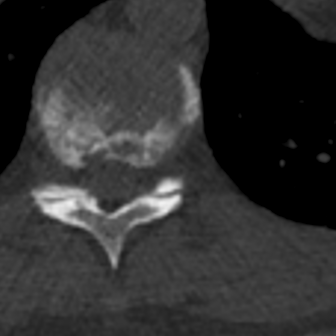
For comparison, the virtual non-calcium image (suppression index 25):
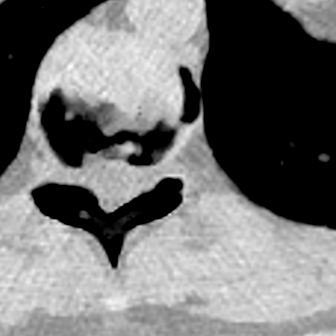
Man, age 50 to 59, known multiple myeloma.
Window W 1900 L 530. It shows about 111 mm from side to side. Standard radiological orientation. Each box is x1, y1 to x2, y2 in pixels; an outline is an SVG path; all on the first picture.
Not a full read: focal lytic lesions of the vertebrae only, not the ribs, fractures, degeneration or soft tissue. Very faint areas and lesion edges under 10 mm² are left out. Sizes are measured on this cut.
Top picture: spine CT, axial close-up, conventional image; low-dose technique without contrast.
Thoracic spine.
The slice cuts parts of T11 and T12.
Vertebra: x1=35 y1=66 x2=199 y2=268.
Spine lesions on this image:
| Finding | Size | Location |
|---|---|---|
| lytic lesion | 7 by 4 mm | x1=82 y1=154 x2=102 y2=167 |
| lytic lesion | 7 by 4 mm | x1=118 y1=142 x2=137 y2=154 |